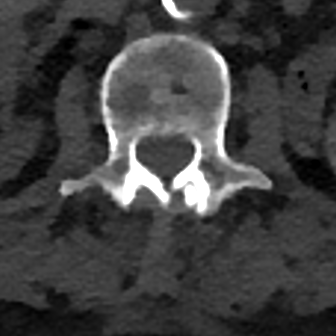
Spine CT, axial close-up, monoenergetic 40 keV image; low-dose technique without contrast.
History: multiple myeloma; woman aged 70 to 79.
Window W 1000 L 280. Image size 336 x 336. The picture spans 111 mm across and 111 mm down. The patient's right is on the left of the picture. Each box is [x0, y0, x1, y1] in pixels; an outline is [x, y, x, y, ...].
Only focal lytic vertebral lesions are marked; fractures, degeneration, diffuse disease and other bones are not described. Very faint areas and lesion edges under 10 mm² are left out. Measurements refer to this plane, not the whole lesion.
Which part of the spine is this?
The slice lies in the lumbar spine.
The slice passes through L2.
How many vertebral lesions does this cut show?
Two focal lytic lesions.
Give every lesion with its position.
- 1.5 x 1.1 cm focal lytic lesion, outline [132, 84, 146, 87, 146, 103, 149, 107, 149, 110, 143, 111, 136, 120, 131, 120, 118, 111, 113, 111, 106, 104, 107, 100, 113, 97, 120, 105, 124, 100, 122, 92, 126, 92].
- 0.8 x 0.6 cm focal lytic lesion, outline [118, 157, 128, 157, 129, 167, 119, 179, 116, 179, 112, 175, 112, 161].